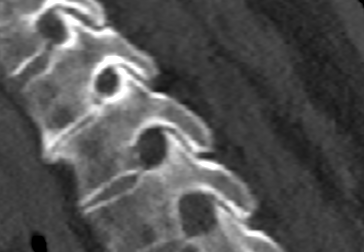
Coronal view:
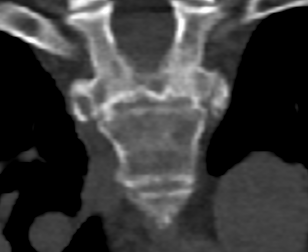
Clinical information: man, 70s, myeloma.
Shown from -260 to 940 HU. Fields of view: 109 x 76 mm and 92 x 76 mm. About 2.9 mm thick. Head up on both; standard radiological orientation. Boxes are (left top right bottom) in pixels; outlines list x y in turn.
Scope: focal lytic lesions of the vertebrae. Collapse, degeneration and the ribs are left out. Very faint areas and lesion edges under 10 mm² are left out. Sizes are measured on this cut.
Two enlarged CT reformats of a vertebra, sagittal then coronal, conventional reconstruction; unenhanced low-dose dual-energy scan.
Region: thoracic spine.
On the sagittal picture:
[{"label": "focal lytic lesion", "size": "6 x 5 mm", "location": "(56 108 74 123)"},
{"label": "focal lytic lesion", "size": "7 x 6 mm", "location": "(81 139 100 157)"},
{"label": "focal lytic lesion", "size": "5 x 3 mm", "location": "(101 209 113 223)"},
{"label": "focal lytic lesion", "size": "6 x 3 mm", "location": "(142 225 153 243)"}]
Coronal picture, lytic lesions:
[{"label": "focal lytic lesion", "size": "6 x 3 mm", "location": "(145 79 164 90)"},
{"label": "focal lytic lesion", "size": "8 x 5 mm", "location": "(172 120 194 138)"}]
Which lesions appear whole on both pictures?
Sagittal (81 139 100 157) matches coronal (172 120 194 138); AP 6 mm, transverse 7 mm, craniocaudal 6 mm.